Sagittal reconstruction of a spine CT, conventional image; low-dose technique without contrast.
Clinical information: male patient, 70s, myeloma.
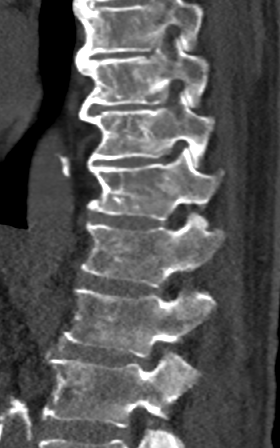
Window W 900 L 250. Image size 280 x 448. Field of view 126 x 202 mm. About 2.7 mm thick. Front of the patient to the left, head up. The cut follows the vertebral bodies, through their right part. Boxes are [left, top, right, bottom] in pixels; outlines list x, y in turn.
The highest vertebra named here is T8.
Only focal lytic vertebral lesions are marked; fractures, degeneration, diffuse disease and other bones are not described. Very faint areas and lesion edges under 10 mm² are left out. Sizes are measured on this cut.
Vertebrae in view: T8 to L3.
Vertebrae:
T8: [75, 0, 202, 58]
T9: [77, 41, 208, 111]
T10: [79, 95, 212, 164]
T11: [89, 149, 219, 225]
T12: [81, 214, 222, 287]
L1: [65, 288, 214, 356]
L2: [42, 352, 198, 447]
L3: [38, 430, 175, 447]
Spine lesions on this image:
Lytic lesion, 7 x 5 mm, at [61, 387, 72, 401].